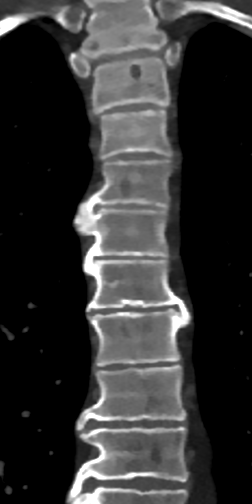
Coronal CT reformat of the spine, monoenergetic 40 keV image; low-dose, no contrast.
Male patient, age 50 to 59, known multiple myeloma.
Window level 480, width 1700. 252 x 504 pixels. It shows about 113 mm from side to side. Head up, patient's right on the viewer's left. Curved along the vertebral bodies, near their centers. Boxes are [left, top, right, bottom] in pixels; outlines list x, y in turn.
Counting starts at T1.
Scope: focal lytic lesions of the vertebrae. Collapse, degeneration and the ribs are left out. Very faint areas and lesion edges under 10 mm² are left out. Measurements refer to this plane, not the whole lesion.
The image shows T1 to T10.
Spine lesions on this image:
- Osteolytic lesion, 0.6 x 0.5 cm, at [130, 65, 140, 78].
- Osteolytic lesion, 0.7 x 0.5 cm, at [120, 182, 131, 196].
- Osteolytic lesion, 1.0 x 0.5 cm, at [126, 459, 146, 470].
- Osteolytic lesion, 0.9 x 0.5 cm, at [150, 445, 161, 463].